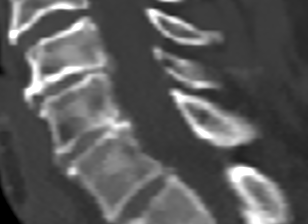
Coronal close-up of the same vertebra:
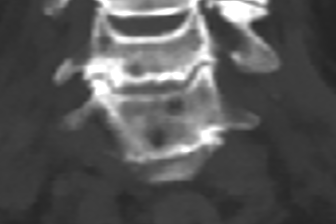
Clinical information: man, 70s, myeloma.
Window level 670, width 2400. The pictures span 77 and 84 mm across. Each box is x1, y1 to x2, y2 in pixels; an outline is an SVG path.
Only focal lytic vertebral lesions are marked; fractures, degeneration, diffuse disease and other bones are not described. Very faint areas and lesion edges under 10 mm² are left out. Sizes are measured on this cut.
Spine CT, one level in sagittal and coronal reformats, 40 keV virtual monoenergetic image; unenhanced low-dose dual-energy scan.
Region: cervical and thoracic spine.
Centered on C6. Also in view: C4, C5, C7 and T1.
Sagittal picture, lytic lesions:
- Osteolytic lesion, 7 by 4 mm, at x1=60 y1=117 x2=75 y2=141.
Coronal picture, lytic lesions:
- Osteolytic lesion, 7 by 5 mm, at x1=146 y1=125 x2=172 y2=147.
- Osteolytic lesion, 5 by 4 mm, at x1=166 y1=98 x2=184 y2=115.
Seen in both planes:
The lesion at x1=60 y1=117 x2=75 y2=141 (sagittal) is the one at x1=146 y1=125 x2=172 y2=147 (coronal): 4 mm front to back, 7 mm side to side, 6 mm tall.